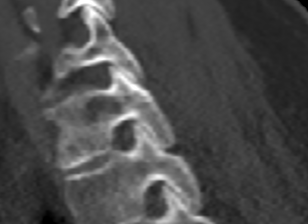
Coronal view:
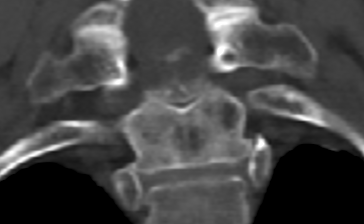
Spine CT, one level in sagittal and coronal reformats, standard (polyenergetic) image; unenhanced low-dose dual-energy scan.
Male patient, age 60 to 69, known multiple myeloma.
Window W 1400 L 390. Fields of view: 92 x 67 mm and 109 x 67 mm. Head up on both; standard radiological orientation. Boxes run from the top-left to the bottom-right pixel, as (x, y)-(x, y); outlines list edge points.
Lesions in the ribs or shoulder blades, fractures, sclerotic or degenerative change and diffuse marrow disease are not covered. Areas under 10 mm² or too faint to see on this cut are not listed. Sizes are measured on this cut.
Cervical and thoracic spine.
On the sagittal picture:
- 10 x 6 mm lytic lesion, outline (95, 98) (118, 106) (101, 109) (95, 120) (88, 119) (87, 103).
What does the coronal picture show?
- 6 x 4 mm lytic lesion, at (181, 131)-(198, 150).
- 7 x 4 mm lytic lesion, at (221, 103)-(235, 127).
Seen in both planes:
Sagittal (87, 98)-(118, 120) matches coronal (221, 103)-(235, 127); AP 9 mm, transverse 4 mm, craniocaudal 7 mm.